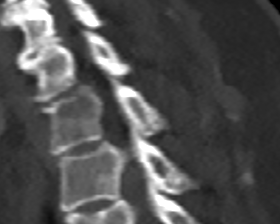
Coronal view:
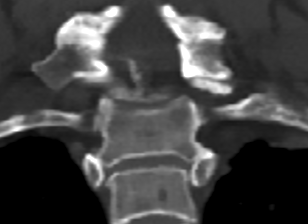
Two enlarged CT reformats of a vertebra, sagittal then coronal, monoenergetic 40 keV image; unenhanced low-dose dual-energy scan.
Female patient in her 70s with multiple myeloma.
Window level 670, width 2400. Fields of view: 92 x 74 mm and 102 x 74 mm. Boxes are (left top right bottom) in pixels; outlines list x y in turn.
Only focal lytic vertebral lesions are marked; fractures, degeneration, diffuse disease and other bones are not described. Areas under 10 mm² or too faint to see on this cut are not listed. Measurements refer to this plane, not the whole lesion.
The pictures show the cervical and thoracic spine.
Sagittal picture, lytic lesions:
| Label | Size on this cut | Position |
|---|---|---|
| focal lytic lesion | 1.0 x 0.4 cm | (59 97 89 114) |
| focal lytic lesion | 0.5 x 0.3 cm | (155 161 166 174) |
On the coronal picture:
| Label | Size on this cut | Position |
|---|---|---|
| focal lytic lesion | 0.6 x 0.3 cm | (170 108 185 118) |
| focal lytic lesion | 0.4 x 0.3 cm | (158 189 166 201) |
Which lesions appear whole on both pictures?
Sagittal (59 97 89 114) matches coronal (170 108 185 118); AP 10 mm, transverse 5 mm, craniocaudal 6 mm.